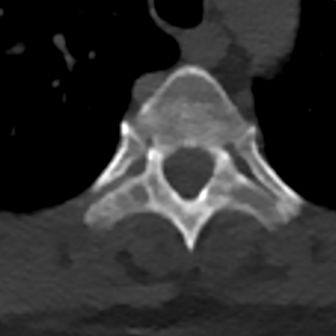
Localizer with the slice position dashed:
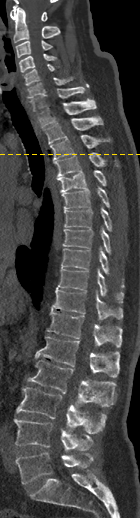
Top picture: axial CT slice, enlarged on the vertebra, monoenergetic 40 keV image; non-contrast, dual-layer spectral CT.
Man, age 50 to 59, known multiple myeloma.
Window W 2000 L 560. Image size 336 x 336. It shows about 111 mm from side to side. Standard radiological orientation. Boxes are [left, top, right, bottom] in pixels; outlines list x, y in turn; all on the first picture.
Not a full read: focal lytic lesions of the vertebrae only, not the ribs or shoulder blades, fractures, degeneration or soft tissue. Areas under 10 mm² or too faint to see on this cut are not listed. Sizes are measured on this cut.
Levels in the slice: T3 and T4.
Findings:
No lytic lesion is recorded on this cut.